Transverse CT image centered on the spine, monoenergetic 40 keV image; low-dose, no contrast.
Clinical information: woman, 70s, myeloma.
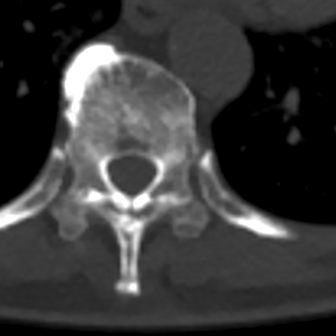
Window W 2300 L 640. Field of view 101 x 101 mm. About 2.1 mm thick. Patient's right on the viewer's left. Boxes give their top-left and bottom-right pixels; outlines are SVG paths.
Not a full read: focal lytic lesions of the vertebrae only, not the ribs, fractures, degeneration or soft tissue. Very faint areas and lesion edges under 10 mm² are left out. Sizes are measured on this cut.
The slice lies in the thoracic spine.
The slice cuts parts of T9 and T10.
Recorded lesions:
8 x 6 mm osteolytic lesion, seen as 2 separate areas, of which the first was measured, x1=124 y1=62 x2=146 y2=86 and x1=117 y1=137 x2=148 y2=149.
Summary: one osteolytic lesion.